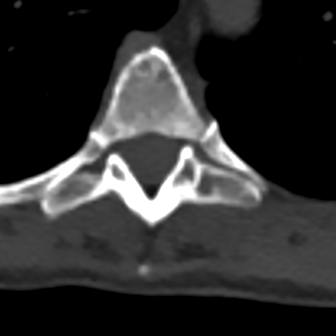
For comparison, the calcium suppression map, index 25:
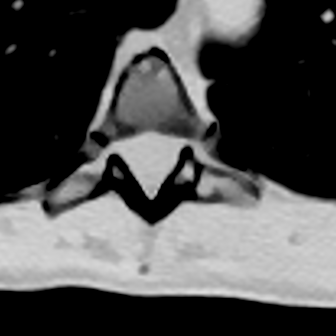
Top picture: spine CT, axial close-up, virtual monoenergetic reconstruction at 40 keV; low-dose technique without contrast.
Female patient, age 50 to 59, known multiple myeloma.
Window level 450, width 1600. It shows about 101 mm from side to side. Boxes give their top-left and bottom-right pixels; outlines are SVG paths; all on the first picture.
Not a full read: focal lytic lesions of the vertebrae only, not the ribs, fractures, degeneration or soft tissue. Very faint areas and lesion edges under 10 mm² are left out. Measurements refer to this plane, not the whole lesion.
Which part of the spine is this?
Thoracic spine.
The slice cuts parts of T4 and T5.
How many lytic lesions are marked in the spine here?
No lytic lesion was outlined on this cut.